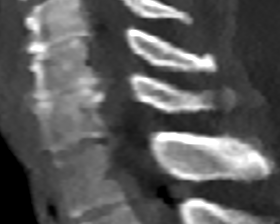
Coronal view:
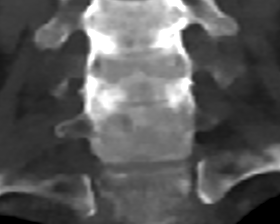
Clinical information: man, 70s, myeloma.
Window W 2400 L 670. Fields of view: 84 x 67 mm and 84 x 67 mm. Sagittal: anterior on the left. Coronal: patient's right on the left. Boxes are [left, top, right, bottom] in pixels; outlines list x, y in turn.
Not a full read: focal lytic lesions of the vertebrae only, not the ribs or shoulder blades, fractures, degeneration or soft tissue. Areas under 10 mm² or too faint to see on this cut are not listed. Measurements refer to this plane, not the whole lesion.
Spine CT, one level in sagittal and coronal reformats, monoenergetic 40 keV image; low-dose, no contrast.
The pictures show the cervical and thoracic spine.
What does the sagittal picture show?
No focal lytic lesion is marked on this image.
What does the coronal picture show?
No focal lytic lesion is marked on this image.